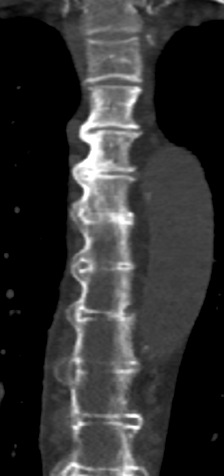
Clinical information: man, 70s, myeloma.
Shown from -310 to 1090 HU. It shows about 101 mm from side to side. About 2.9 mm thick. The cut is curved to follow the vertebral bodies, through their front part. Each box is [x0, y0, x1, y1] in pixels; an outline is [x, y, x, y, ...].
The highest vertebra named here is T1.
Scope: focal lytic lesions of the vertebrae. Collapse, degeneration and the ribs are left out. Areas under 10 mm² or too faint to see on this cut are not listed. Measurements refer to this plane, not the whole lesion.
Coronal CT reformat of the spine, conventional image; unenhanced low-dose dual-energy scan.
The image shows T1 to T10.
Levels:
T1: [81, 0, 141, 34]; T2: [85, 37, 141, 82]; T3: [80, 85, 141, 131]; T4: [73, 130, 138, 173]; T5: [73, 173, 133, 219]; T6: [75, 218, 133, 264]; T7: [73, 265, 133, 316]; T8: [72, 315, 136, 367]; T9: [70, 368, 141, 419]; T10: [60, 420, 146, 475]
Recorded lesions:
- Focal lytic lesion, 12 x 9 mm, at [92, 237, 114, 259].
- Focal lytic lesion, 19 x 12 mm, at [86, 271, 113, 309].
- Focal lytic lesion, 4 x 3 mm, at [125, 305, 133, 312].
- Focal lytic lesion, 23 x 13 mm, at [84, 320, 113, 366].
- Focal lytic lesion, 22 x 16 mm, at [79, 371, 115, 413].
- Focal lytic lesion, 21 x 18 mm, at [79, 425, 119, 465].